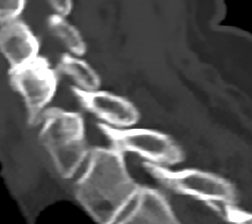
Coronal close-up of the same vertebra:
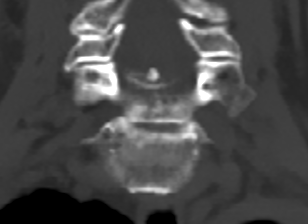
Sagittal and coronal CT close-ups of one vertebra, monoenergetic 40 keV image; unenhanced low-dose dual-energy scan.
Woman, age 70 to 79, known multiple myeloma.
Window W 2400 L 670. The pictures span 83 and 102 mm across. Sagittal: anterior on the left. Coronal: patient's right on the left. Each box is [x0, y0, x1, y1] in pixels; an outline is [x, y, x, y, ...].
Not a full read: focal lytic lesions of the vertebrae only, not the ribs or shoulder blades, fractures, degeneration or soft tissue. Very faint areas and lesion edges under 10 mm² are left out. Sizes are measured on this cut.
Cervical and thoracic spine.
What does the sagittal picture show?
| Label | Size on this cut | Position |
|---|---|---|
| focal lytic lesion | 6 x 3 mm | [49, 124, 59, 140] |
| focal lytic lesion | 6 x 3 mm | [93, 200, 112, 210] |
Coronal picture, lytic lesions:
| Finding | Size | Location |
|---|---|---|
| focal lytic lesion | 7 x 5 mm | [102, 133, 123, 149] |
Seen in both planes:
The lesion at [49, 124, 59, 140] (sagittal) is the one at [102, 133, 123, 149] (coronal).